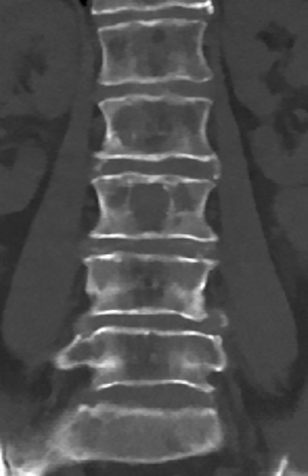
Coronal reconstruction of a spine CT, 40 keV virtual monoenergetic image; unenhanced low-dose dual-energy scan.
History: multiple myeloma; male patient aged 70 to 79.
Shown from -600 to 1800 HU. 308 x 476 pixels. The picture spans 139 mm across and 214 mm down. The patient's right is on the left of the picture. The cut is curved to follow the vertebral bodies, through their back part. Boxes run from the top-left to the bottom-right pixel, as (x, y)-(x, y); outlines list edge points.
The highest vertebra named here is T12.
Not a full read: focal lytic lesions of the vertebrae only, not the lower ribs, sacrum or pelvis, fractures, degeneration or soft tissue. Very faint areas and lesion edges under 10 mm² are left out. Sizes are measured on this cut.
Levels shown: T12 to L5.
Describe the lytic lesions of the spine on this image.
| Finding | Size | Location |
|---|---|---|
| focal osteolytic lesion | 4 x 3 mm | (155, 32)-(163, 39) |
| focal osteolytic lesion | 23 x 15 mm | outline (138, 184) (160, 184) (166, 194) (162, 209) (164, 216) (158, 222) (160, 229) (141, 230) (140, 228) (140, 218) (136, 215) (140, 201) (132, 191) (132, 188) |